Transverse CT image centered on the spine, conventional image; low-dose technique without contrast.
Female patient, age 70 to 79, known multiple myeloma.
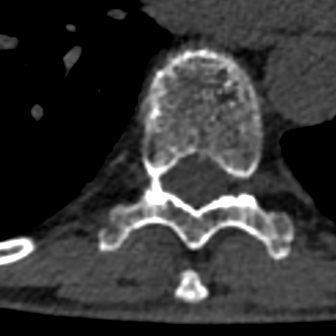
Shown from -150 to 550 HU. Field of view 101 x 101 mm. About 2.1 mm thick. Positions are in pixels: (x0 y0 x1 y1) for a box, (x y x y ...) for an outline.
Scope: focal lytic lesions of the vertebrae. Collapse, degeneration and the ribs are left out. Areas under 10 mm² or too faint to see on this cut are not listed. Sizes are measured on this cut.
The slice lies in the thoracic spine.
Recorded lesions:
| Finding | Size | Location |
|---|---|---|
| focal lytic lesion | 0.6 x 0.3 cm | (145 139 155 159) |
| focal lytic lesion | 0.6 x 0.3 cm | (216 90 236 103) |